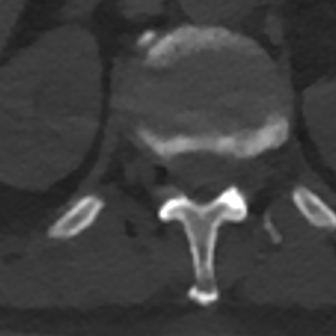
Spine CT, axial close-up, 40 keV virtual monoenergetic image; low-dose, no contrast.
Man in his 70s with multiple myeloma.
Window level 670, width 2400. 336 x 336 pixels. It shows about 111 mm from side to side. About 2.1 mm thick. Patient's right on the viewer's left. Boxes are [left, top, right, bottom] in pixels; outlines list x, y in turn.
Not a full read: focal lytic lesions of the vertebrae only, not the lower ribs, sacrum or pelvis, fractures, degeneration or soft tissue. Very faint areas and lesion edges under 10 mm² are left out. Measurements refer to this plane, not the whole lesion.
Region: thoracic and lumbar spine.
The vertebra's cross-section is at [147, 119, 287, 302].
Recorded lesions:
No focal lytic lesion is marked on this image.